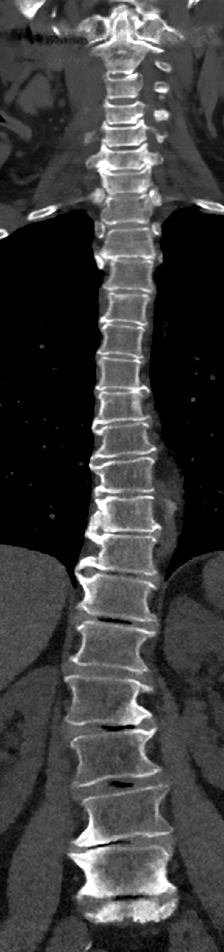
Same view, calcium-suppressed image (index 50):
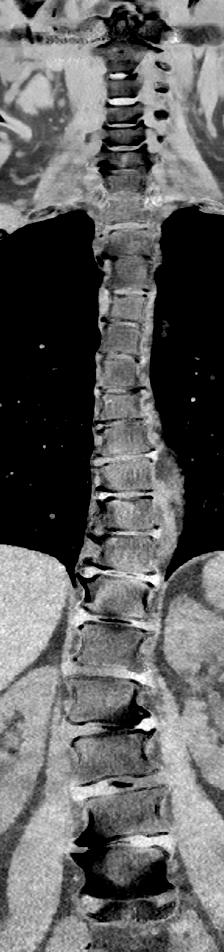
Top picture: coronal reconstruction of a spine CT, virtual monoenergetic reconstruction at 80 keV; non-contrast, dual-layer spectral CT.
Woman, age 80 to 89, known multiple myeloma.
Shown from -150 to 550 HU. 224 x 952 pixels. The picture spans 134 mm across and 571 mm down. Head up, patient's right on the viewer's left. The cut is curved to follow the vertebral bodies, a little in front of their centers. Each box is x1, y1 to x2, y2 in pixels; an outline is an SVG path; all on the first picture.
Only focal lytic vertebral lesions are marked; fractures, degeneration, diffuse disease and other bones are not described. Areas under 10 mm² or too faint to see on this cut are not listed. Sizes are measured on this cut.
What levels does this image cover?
Vertebrae in view: C1 to L5.
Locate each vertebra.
C1: x1=80 y1=7 x2=173 y2=43
C2: x1=94 y1=11 x2=170 y2=74
C3: x1=104 y1=72 x2=168 y2=98
C4: x1=104 y1=101 x2=169 y2=123
C5: x1=85 y1=120 x2=165 y2=146
C6: x1=85 y1=143 x2=162 y2=169
C7: x1=98 y1=166 x2=151 y2=194
T1: x1=101 y1=195 x2=152 y2=224
T2: x1=101 y1=228 x2=155 y2=259
T3: x1=104 y1=260 x2=154 y2=291
T4: x1=101 y1=292 x2=149 y2=324
T5: x1=98 y1=323 x2=143 y2=357
T6: x1=96 y1=357 x2=144 y2=389
T7: x1=94 y1=390 x2=147 y2=423
T8: x1=92 y1=423 x2=155 y2=458
T9: x1=90 y1=458 x2=154 y2=493
T10: x1=88 y1=496 x2=159 y2=531
T11: x1=76 y1=531 x2=156 y2=575
T12: x1=76 y1=573 x2=155 y2=621
L1: x1=71 y1=621 x2=154 y2=672
L2: x1=65 y1=675 x2=152 y2=724
L3: x1=71 y1=729 x2=160 y2=786
L4: x1=73 y1=785 x2=171 y2=845
L5: x1=69 y1=846 x2=176 y2=898
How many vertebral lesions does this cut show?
Two osteolytic lesions.
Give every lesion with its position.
4 x 3 mm osteolytic lesion, at x1=122 y1=155 x2=126 y2=161.
6 x 3 mm osteolytic lesion, at x1=119 y1=753 x2=129 y2=758.